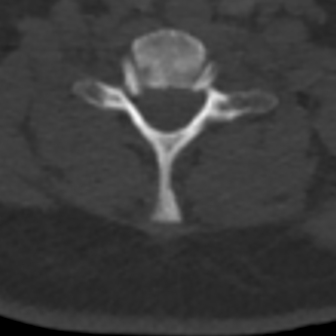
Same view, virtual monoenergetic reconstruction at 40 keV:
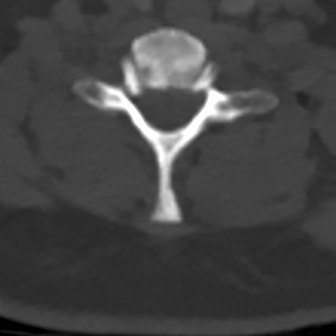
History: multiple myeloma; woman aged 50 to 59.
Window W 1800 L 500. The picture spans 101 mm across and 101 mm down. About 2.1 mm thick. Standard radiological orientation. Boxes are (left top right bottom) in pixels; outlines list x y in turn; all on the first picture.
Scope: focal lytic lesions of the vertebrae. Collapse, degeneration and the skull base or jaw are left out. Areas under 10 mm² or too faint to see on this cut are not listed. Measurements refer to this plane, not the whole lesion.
First image: transverse CT image centered on the spine, conventional reconstruction; unenhanced low-dose dual-energy scan.
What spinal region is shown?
Cervical spine.
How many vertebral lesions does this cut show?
No lytic lesion was outlined on this cut.